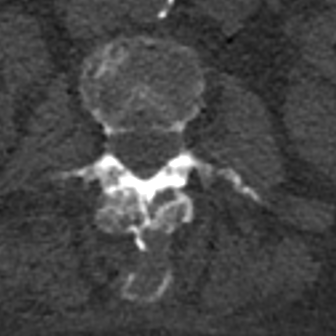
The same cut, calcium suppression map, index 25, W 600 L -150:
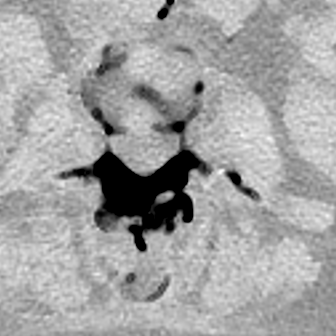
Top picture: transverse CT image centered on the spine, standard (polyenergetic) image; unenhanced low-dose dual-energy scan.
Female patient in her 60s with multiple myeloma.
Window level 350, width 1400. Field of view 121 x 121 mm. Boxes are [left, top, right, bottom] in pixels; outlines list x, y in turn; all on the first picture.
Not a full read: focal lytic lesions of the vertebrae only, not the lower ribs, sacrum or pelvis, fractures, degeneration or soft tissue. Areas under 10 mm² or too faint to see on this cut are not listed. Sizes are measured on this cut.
Lumbar spine.
The vertebra's cross-section is at [74, 38, 254, 229].
Recorded lesions:
Focal osteolytic lesion, 8 by 4 mm, at [100, 89, 112, 109].
In all, one focal osteolytic lesion on this image.